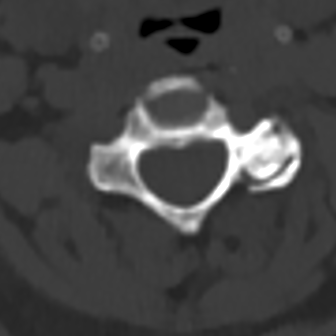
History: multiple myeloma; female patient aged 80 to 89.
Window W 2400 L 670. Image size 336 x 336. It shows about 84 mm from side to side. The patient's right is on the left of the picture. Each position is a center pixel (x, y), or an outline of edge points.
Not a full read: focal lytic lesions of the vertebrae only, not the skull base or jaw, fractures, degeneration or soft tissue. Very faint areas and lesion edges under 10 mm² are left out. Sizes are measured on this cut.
Transverse CT image centered on the spine, virtual monoenergetic reconstruction at 40 keV; non-contrast, dual-layer spectral CT.
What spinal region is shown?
Region: cervical spine.
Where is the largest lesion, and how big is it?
No lytic lesion is recorded on this cut.